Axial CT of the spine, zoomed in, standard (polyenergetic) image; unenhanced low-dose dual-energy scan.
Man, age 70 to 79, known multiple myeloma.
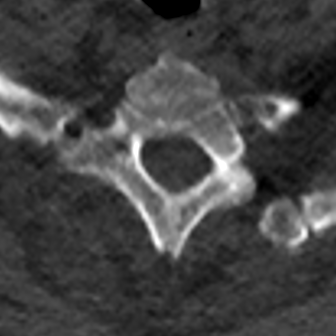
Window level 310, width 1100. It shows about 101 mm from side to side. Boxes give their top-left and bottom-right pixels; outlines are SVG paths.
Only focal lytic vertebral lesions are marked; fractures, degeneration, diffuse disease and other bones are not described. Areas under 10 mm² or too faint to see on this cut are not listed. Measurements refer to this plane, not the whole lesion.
Region: cervical and thoracic spine.
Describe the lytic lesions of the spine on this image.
No lytic lesion was outlined on this cut.